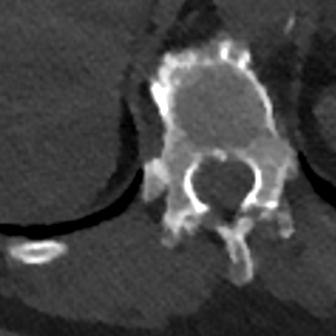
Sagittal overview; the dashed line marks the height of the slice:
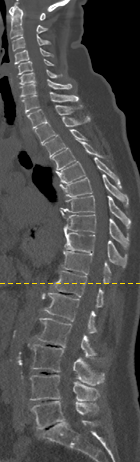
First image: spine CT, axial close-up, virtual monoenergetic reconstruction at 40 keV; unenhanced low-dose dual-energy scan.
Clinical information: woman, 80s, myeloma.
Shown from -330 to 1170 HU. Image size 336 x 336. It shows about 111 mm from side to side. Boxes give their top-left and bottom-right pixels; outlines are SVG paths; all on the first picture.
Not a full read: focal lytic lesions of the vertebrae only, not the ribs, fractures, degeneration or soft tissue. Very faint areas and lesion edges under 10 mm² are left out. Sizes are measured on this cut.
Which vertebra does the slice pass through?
The slice cuts parts of T11 and T12.
Vertebra: x1=150 y1=39 x2=293 y2=245.
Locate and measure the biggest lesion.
No lytic lesion was outlined on this cut.